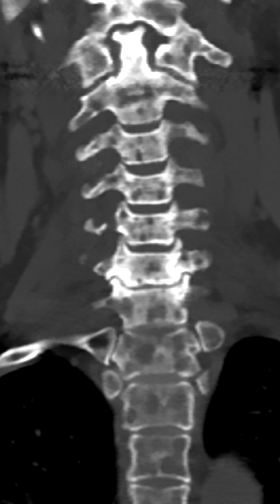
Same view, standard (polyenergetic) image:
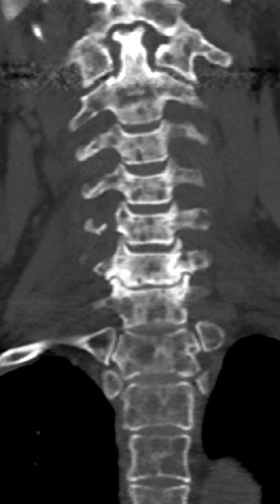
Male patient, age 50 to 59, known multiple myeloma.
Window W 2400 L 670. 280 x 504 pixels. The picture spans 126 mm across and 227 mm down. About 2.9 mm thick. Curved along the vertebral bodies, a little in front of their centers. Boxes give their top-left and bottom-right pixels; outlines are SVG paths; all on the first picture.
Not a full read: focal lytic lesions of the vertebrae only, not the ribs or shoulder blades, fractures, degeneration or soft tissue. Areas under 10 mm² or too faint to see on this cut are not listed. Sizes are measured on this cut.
First image: coronal CT reformat of the spine, monoenergetic 40 keV image; non-contrast, dual-layer spectral CT.
Vertebrae in view: C1 to T4.
Findings:
[{"label": "lytic lesion", "size": "17 x 8 mm", "location": "outline M145 84H149L152 89V95L150 97H141L136 101L127 102L122 106H119L121 99L117 95V92L122 88H127L126 93L128 96H141L144 93L143 86Z"},
{"label": "lytic lesion", "size": "6 x 5 mm", "location": "x1=146 y1=262 x2=158 y2=272"},
{"label": "lytic lesion", "size": "9 x 4 mm", "location": "x1=123 y1=299 x2=132 y2=318"},
{"label": "lytic lesion", "size": "10 x 7 mm", "location": "x1=146 y1=303 x2=166 y2=320"},
{"label": "lytic lesion", "size": "16 x 9 mm", "location": "seen as 2 separate areas, of which the first was measured, outline M176 336L181 337L180 339L183 344V347L178 352L180 356L189 357V362L193 364V366H188L181 370H178L174 366V354L176 352L174 337Z and x1=136 y1=344 x2=154 y2=362"},
{"label": "lytic lesion", "size": "16 x 9 mm", "location": "seen as 3 separate areas, of which the first was measured, x1=168 y1=389 x2=188 y2=423, x1=143 y1=390 x2=158 y2=414 and x1=127 y1=408 x2=135 y2=422"},
{"label": "lytic lesion", "size": "21 x 13 mm", "location": "seen as 2 separate areas, of which the first was measured, x1=136 y1=439 x2=166 y2=474 and x1=161 y1=437 x2=184 y2=474"}]